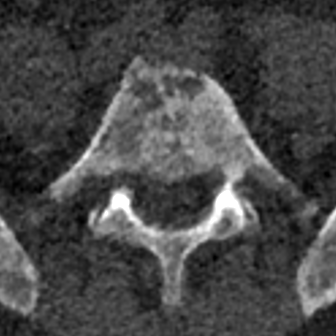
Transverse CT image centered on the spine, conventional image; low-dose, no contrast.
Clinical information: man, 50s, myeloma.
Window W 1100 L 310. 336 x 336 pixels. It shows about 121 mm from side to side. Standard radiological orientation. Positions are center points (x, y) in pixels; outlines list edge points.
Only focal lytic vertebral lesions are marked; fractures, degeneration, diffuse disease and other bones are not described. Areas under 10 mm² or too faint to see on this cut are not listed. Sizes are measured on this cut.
The slice lies in the lumbar spine.
This is L5.
Recorded lesions:
Osteolytic lesion, 12 by 8 mm, in 2 parts (size of the first), center (146, 96) and center (189, 84); attenuation near 50 HU.
Summary: one osteolytic lesion.